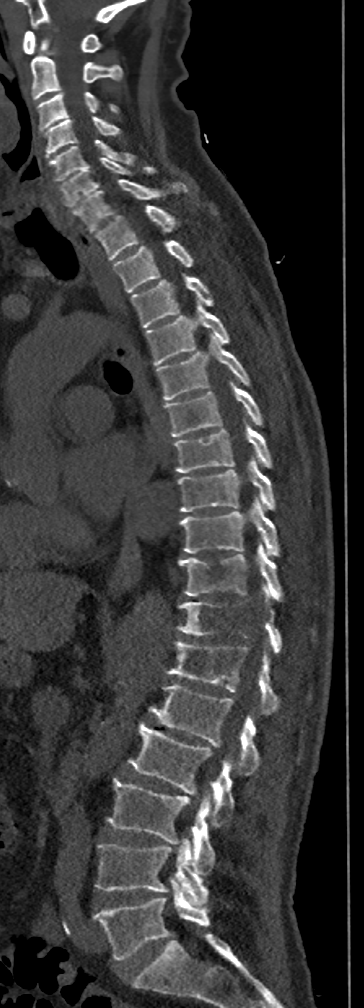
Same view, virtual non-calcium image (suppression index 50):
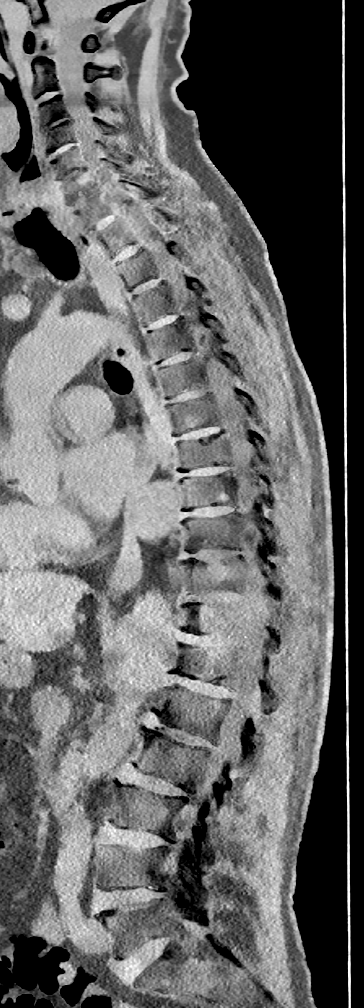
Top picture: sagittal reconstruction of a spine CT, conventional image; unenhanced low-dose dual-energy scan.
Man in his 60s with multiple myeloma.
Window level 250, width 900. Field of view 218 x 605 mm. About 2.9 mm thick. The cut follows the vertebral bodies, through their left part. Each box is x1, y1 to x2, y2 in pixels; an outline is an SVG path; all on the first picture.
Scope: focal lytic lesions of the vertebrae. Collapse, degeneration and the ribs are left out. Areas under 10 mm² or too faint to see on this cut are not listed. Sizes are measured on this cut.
The image shows C1 to L5.
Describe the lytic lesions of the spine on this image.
| Finding | Size | Location |
|---|---|---|
| focal lytic lesion | 14 x 10 mm | x1=183 y1=408 x2=201 y2=427 |
| focal lytic lesion | 14 x 11 mm | x1=206 y1=562 x2=226 y2=583 |
| focal lytic lesion | 28 x 17 mm | outline M229 604L242 608L241 629L227 631L202 630L199 616L203 605L210 608H222Z |
| focal lytic lesion | 18 x 14 mm | x1=183 y1=649 x2=208 y2=676 |
| focal lytic lesion | 5 x 3 mm | x1=175 y1=758 x2=182 y2=762 |